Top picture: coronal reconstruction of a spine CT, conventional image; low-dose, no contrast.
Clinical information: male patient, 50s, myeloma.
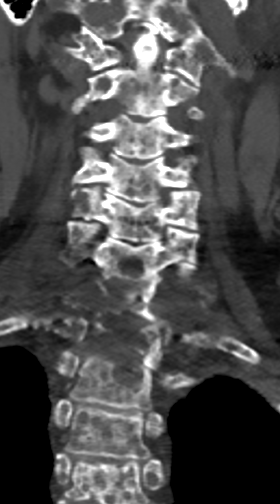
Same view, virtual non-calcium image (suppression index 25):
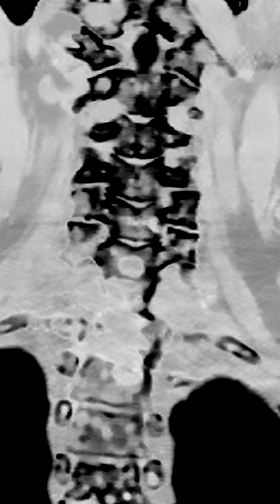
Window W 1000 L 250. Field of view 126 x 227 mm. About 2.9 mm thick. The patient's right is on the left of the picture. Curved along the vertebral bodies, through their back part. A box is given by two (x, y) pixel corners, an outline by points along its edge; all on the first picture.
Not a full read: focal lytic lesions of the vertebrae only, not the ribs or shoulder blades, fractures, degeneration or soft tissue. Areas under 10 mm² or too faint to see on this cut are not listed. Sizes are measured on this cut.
The image shows C1 to T4.
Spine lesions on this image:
Focal osteolytic lesion, 7 mm, at (96, 77)-(110, 90).
Focal osteolytic lesion, 5 mm, at (163, 134)-(171, 141).
Focal osteolytic lesion, 61 mm, seen as 2 separate areas, of which the first was measured, outline (111, 277) (147, 285) (123, 293) (127, 303) (140, 294) (132, 309) (148, 322) (138, 329) (149, 346) (137, 350) (142, 363) (133, 369) (142, 377) (134, 384) (139, 388) (136, 392) (119, 386) (113, 376) (115, 363) (97, 354) (87, 355) (79, 367) (78, 356) (64, 349) (53, 370) (31, 354) (41, 346) (35, 340) (37, 334) (53, 327) (51, 316) (40, 317) (36, 311) (57, 301) (75, 308) (78, 305) (69, 299) (83, 292) (76, 286) (91, 280) (107, 295) (104, 281) and (118, 257)-(142, 277).
Focal osteolytic lesion, 11 mm, seen as 2 separate areas, of which the first was measured, (77, 412)-(101, 424) and (72, 425)-(82, 438).
Focal osteolytic lesion, 4 mm, seen as 2 separate areas, of which the first was measured, (129, 437)-(138, 444) and (126, 424)-(133, 432).
Focal osteolytic lesion, 9 mm, at (115, 474)-(131, 486).